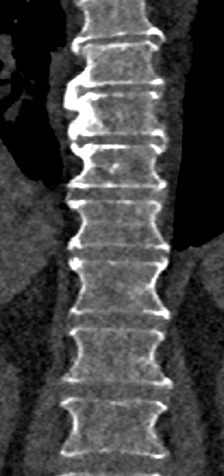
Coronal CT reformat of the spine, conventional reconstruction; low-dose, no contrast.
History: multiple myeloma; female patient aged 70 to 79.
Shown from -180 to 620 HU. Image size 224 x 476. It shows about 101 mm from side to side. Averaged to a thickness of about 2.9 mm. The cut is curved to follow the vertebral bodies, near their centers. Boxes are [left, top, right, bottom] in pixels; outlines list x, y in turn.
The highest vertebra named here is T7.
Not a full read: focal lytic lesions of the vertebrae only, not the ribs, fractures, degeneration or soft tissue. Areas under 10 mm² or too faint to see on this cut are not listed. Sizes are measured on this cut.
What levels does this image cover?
The image shows T7 to L3.
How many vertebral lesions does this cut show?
Three focal lytic lesions.
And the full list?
9 mm focal lytic lesion, at [98, 96, 116, 114]; about 90 HU inside.
12 mm focal lytic lesion, at [96, 167, 120, 182].
13 mm focal lytic lesion, at [130, 157, 147, 184]; about 80 HU inside.